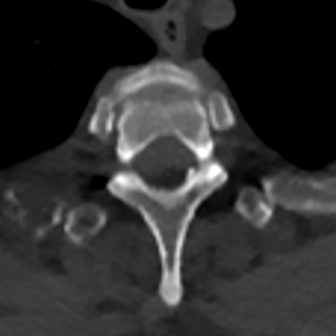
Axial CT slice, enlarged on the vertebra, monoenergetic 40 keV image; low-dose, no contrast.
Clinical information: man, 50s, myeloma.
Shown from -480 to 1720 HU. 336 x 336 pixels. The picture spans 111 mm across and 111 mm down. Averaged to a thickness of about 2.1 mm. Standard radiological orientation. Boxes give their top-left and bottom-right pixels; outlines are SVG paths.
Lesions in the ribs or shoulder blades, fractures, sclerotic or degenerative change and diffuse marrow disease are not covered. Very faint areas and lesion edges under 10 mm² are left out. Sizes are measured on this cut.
Thoracic spine.
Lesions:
No focal lytic lesion is marked on this image.